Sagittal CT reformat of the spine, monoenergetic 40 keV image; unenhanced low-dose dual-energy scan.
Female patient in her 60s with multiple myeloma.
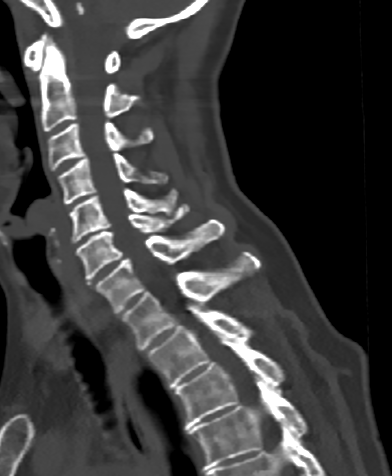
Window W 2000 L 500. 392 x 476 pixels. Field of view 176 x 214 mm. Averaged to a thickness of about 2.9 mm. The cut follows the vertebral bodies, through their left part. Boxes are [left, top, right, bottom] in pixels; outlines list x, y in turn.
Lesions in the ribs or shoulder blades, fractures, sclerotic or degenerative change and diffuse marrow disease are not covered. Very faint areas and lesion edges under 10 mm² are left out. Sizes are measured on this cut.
The image shows C1 to T5.
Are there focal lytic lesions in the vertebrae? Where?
0.5 x 0.2 cm focal osteolytic lesion, at [47, 87, 52, 97]. 0.6 x 0.2 cm focal osteolytic lesion, at [79, 213, 84, 225]. Focal osteolytic lesion, 0.8 x 0.4 cm, at [118, 269, 134, 277]. 0.5 x 0.4 cm focal osteolytic lesion, at [135, 308, 145, 316]. Focal osteolytic lesion, 0.4 x 0.3 cm, at [170, 355, 178, 362]. Focal osteolytic lesion, 0.7 x 0.5 cm, at [211, 444, 221, 459]. Partly shown focal osteolytic lesion, at [218, 470, 230, 475].
Total: seven focal osteolytic lesions.